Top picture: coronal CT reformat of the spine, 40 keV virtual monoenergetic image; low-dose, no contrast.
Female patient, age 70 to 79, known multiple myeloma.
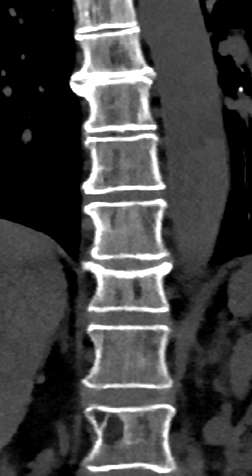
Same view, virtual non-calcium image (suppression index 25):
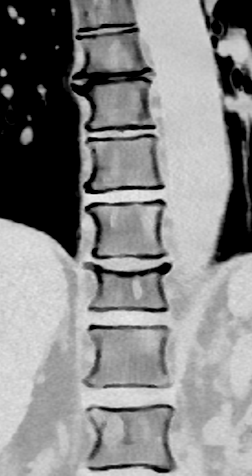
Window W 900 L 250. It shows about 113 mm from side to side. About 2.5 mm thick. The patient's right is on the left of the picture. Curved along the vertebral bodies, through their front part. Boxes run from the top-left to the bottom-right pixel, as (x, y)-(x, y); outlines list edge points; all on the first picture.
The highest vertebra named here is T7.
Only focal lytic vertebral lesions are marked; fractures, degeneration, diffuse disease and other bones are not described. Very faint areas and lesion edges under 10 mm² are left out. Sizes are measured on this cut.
Levels shown: T7 to L2.
Levels:
T7: (76, 0)-(135, 30)
T8: (73, 30)-(150, 78)
T9: (72, 78)-(155, 131)
T10: (83, 135)-(163, 192)
T11: (85, 200)-(166, 258)
T12: (83, 263)-(170, 311)
L1: (83, 326)-(172, 388)
L2: (83, 405)-(175, 472)
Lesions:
[{"label": "lytic lesion", "size": "partly visible", "location": "(94, 0)-(110, 19)"},
{"label": "lytic lesion", "size": "14 x 9 mm", "location": "(109, 40)-(129, 67)"},
{"label": "lytic lesion", "size": "17 x 7 mm", "location": "(103, 150)-(121, 185)"},
{"label": "lytic lesion", "size": "13 x 6 mm", "location": "(142, 208)-(154, 236)"},
{"label": "lytic lesion", "size": "9 x 4 mm", "location": "(132, 279)-(142, 298)"},
{"label": "lytic lesion", "size": "10 x 4 mm", "location": "(145, 332)-(157, 350)"},
{"label": "lytic lesion", "size": "16 x 9 mm", "location": "seen as 3 separate areas, of which the first was measured, (103, 414)-(122, 449), (94, 411)-(105, 424) and (140, 420)-(150, 439)"}]